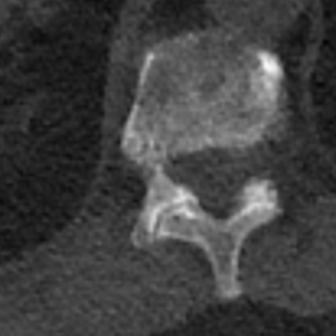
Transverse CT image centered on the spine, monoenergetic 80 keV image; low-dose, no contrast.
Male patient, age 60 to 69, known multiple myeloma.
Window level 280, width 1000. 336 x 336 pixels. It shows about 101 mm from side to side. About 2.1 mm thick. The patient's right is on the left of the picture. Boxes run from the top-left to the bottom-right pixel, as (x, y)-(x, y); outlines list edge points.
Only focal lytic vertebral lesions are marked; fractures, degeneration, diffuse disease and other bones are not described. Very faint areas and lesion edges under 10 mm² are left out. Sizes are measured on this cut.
The slice lies in the thoracic spine.
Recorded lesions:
No lytic lesion is recorded on this cut.